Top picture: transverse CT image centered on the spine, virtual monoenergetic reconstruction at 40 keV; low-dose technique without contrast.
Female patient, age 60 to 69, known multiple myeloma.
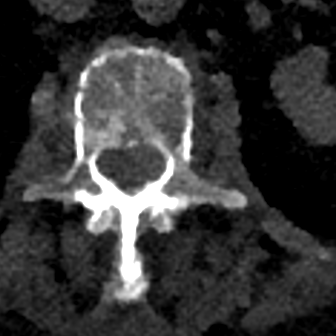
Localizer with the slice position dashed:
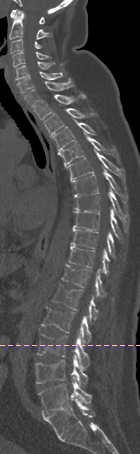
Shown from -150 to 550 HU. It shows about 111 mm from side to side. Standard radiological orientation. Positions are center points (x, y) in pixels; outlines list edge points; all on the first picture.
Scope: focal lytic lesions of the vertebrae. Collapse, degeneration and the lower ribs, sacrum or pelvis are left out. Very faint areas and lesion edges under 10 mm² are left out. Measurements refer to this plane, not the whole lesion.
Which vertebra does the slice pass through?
The slice cuts parts of L1 and L2.
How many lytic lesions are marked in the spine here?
One osteolytic lesion.
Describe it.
Osteolytic lesion, 8 mm, at center (172, 134).